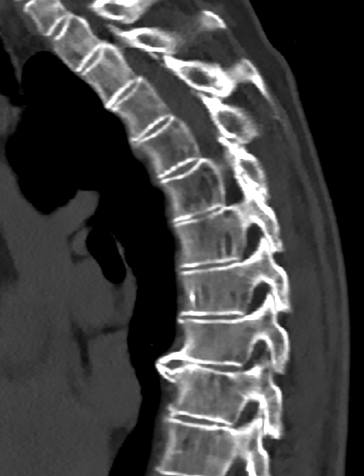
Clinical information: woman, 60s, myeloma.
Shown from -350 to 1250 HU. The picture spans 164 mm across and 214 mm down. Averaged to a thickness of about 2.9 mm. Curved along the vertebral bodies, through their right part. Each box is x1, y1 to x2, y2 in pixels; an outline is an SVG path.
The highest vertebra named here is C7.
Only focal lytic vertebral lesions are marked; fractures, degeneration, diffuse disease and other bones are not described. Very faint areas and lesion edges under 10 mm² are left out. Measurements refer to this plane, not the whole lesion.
Spine CT, sagittal reformat, monoenergetic 40 keV image; low-dose, no contrast.
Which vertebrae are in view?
Vertebrae in view: C7 to T10.
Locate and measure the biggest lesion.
Lytic lesion, 18 x 12 mm, seen as 2 separate areas, of which the first was measured, outline M195 174H200L207 179L211 190V199L206 201L201 195L200 202L192 203L187 210L182 205L185 200L184 196L197 195V185L199 183L190 179L191 175Z and x1=199 y1=166 x2=216 y2=184.
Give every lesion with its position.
- Lytic lesion, 6 x 3 mm, at x1=67 y1=20 x2=76 y2=32.
- Lytic lesion, 5 x 3 mm, at x1=71 y1=52 x2=81 y2=60.
- Lytic lesion, 6 x 2 mm, at x1=102 y1=86 x2=111 y2=95.
- Lytic lesion, 8 x 5 mm, at x1=192 y1=72 x2=208 y2=83.
- Lytic lesion, 15 x 10 mm, outline M163 134L170 137V144L174 149H181L185 153L184 158L176 160L169 166L163 161V155L158 152L164 148L160 142V137Z.
- Lytic lesion, 18 x 12 mm, seen as 2 separate areas, of which the first was measured, outline M195 174H200L207 179L211 190V199L206 201L201 195L200 202L192 203L187 210L182 205L185 200L184 196L197 195V185L199 183L190 179L191 175Z and x1=199 y1=166 x2=216 y2=184.
- Lytic lesion, 10 x 3 mm, at x1=225 y1=231 x2=231 y2=253.
- Lytic lesion, 8 x 4 mm, seen as 2 separate areas, of which the first was measured, x1=201 y1=285 x2=209 y2=302 and x1=213 y1=284 x2=221 y2=299.
- Lytic lesion, 8 x 6 mm, at x1=219 y1=376 x2=231 y2=394.
- Lytic lesion, 8 x 5 mm, at x1=182 y1=433 x2=193 y2=450.